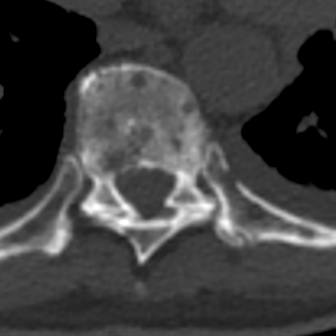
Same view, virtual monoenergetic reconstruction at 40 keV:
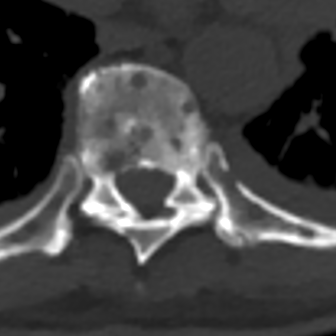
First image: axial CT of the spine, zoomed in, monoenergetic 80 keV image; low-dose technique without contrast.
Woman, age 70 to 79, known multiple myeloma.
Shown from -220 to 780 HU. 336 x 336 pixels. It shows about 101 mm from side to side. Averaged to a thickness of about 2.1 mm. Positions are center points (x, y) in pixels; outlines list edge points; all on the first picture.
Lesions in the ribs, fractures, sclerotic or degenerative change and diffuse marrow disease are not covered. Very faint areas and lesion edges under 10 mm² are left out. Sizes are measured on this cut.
Thoracic spine.
Levels in the slice: T9 and T10.
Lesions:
[{"label": "osteolytic lesion", "size": "7 by 5 mm", "location": "center (114, 161)"},
{"label": "osteolytic lesion", "size": "5 by 4 mm", "location": "center (138, 80)"}]